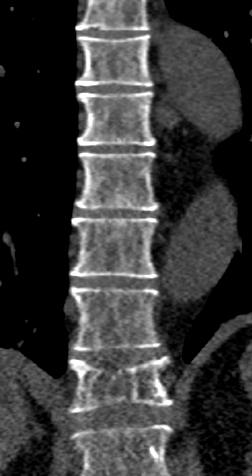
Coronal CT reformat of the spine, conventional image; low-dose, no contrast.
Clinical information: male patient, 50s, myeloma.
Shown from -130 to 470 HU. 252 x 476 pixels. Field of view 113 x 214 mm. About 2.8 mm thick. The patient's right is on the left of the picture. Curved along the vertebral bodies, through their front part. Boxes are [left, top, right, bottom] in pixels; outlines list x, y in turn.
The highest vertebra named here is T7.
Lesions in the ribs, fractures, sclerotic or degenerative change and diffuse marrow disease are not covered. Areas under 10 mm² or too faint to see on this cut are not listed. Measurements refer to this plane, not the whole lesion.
The image shows T7 to L2.
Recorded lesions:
10 by 7 mm lytic lesion, at [123, 3, 137, 24]; mean about 70 HU.
8 by 3 mm lytic lesion, at [91, 58, 98, 76].
9 by 2 mm lytic lesion, at [109, 61, 116, 79].
8 by 4 mm lytic lesion, at [109, 110, 118, 126].
13 by 7 mm lytic lesion, at [101, 174, 116, 202]; mean about 90 HU.
6 by 4 mm lytic lesion, at [134, 178, 145, 189].
13 by 4 mm lytic lesion, in 2 parts (size of the first), [107, 243, 116, 270] and [86, 223, 94, 250]; mean about 50 HU.
6 by 2 mm lytic lesion, at [134, 260, 139, 272].
13 by 10 mm lytic lesion, in 3 parts (size of the first), [111, 371, 132, 398], [135, 371, 155, 398] and [95, 373, 110, 398]; mean about 60 HU.